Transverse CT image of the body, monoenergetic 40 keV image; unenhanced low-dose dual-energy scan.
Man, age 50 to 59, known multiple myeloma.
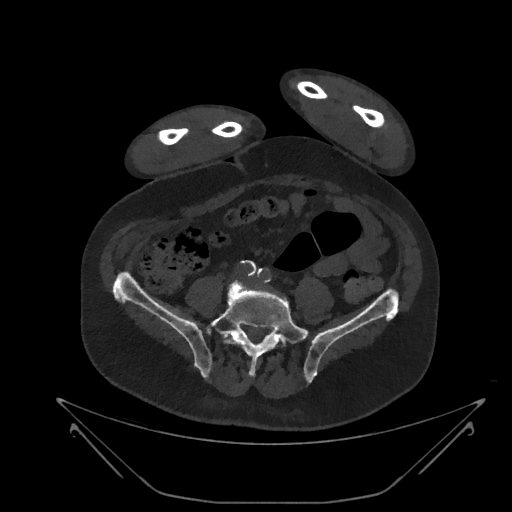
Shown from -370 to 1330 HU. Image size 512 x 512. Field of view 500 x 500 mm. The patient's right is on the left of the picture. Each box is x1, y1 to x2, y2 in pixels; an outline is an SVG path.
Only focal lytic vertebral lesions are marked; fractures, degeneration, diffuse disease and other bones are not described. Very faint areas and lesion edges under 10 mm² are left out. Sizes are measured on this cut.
Lumbar spine.
The vertebra's cross-section is at x1=211 y1=281 x2=307 y2=375.
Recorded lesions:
11 by 10 mm lytic lesion, at x1=217 y1=319 x2=226 y2=329. 13 by 4 mm lytic lesion, at x1=253 y1=321 x2=265 y2=324.
Summary: two lytic lesions. Largest: 13 by 4 mm.